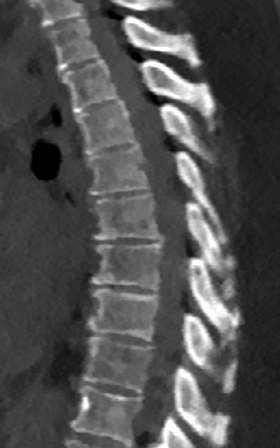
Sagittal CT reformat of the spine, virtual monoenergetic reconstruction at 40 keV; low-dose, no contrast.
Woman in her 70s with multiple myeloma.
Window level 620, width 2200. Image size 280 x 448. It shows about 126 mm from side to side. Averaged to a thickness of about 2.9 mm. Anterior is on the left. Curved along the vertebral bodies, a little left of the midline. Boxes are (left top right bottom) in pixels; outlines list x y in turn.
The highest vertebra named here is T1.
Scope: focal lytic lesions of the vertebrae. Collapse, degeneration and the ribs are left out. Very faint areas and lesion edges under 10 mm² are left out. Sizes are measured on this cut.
Levels shown: T1 to T10.
Vertebrae:
T1: (36 0 171 26); T2: (49 16 200 68); T3: (62 61 213 128); T4: (77 101 196 154); T5: (86 145 226 247); T6: (94 194 233 297); T7: (93 244 239 332); T8: (88 289 237 392); T9: (84 337 228 445); T10: (71 387 191 447)
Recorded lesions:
Osteolytic lesion, 0.6 x 0.4 cm, at (78 87 87 98). Osteolytic lesion, 1.2 x 0.8 cm, at (110 253 128 276). Osteolytic lesion, 0.6 x 0.5 cm, at (121 351 131 363). 0.7 x 0.4 cm osteolytic lesion, at (86 405 96 418).
Total: four osteolytic lesions. The largest measures 1.2 x 0.8 cm.